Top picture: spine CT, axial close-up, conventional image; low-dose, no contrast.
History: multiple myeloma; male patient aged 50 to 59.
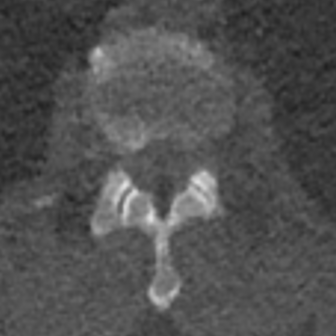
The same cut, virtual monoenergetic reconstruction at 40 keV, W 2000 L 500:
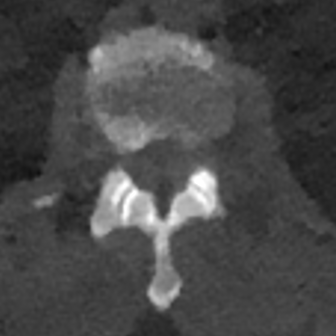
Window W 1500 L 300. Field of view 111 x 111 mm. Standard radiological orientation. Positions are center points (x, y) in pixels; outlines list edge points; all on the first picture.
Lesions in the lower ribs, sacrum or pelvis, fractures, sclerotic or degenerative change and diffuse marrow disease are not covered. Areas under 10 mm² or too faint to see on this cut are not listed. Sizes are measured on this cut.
Region: lumbar spine.
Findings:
No lytic lesion is recorded on this cut.